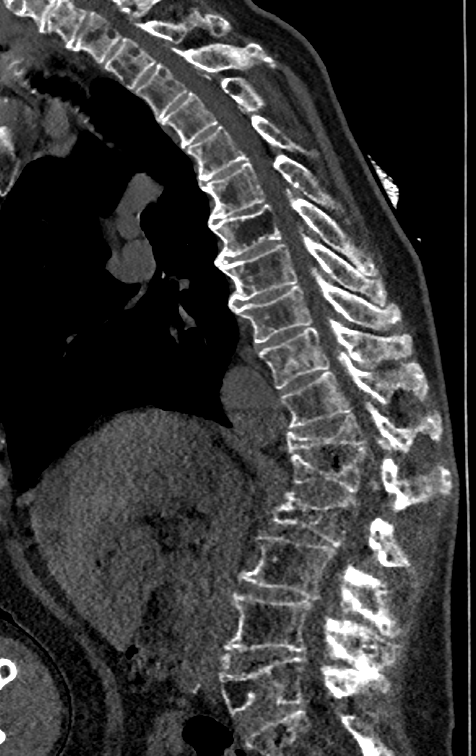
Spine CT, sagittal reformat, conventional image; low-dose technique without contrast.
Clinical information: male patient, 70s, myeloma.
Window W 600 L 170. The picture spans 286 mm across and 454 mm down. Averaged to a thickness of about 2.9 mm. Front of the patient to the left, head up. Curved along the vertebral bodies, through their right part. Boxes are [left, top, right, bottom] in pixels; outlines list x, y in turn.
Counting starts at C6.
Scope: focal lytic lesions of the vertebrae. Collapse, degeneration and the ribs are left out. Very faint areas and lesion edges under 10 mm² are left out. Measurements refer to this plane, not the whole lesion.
Levels shown: C6 to L5.
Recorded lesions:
5 mm focal lytic lesion, at [61, 27, 67, 32]. 14 mm focal lytic lesion, in 2 parts (size of the first), [86, 27, 103, 41] and [107, 30, 114, 38]. Focal lytic lesion, 17 mm, in 2 parts (size of the first), [112, 60, 131, 84] and [123, 57, 138, 73]. Focal lytic lesion, 7 mm, at [128, 48, 138, 56]. Focal lytic lesion, 13 mm, at [149, 88, 162, 107]. Focal lytic lesion, 5 mm, at [159, 69, 164, 76]. 6 mm focal lytic lesion, at [166, 80, 174, 86]. 11 mm focal lytic lesion, at [183, 120, 198, 138]. 9 mm focal lytic lesion, at [228, 82, 241, 93]. Focal lytic lesion, 7 mm, at [226, 148, 233, 158]. 15 mm focal lytic lesion, at [221, 182, 239, 203]. Focal lytic lesion, 27 mm, outline [266, 210, 272, 214, 272, 232, 264, 233, 255, 240, 252, 240, 249, 245, 244, 242, 237, 242, 235, 232, 239, 225, 246, 220, 261, 215]. Focal lytic lesion, 10 mm, in 2 parts (size of the first), [245, 263, 259, 274] and [254, 277, 260, 282]. Focal lytic lesion, 6 mm, at [271, 260, 279, 266]. 10 mm focal lytic lesion, at [266, 313, 278, 326]. Focal lytic lesion, 7 mm, at [283, 308, 288, 318]. 15 mm focal lytic lesion, at [278, 507, 301, 518]. 25 mm focal lytic lesion, in 2 parts (size of the first), outline [285, 548, 289, 548, 294, 551, 292, 554, 292, 562, 289, 564, 289, 566, 282, 566, 280, 570, 282, 573, 299, 575, 298, 583, 267, 582, 266, 578, 273, 577, 277, 573, 275, 570, 269, 574, 266, 573, 268, 561, 275, 562, 276, 556, 282, 554] and [296, 554, 304, 561]. 28 mm focal lytic lesion, outline [256, 604, 261, 606, 268, 605, 277, 610, 280, 625, 278, 625, 273, 618, 270, 618, 270, 630, 262, 639, 262, 642, 257, 643, 254, 641, 250, 645, 247, 645, 244, 640, 245, 628, 248, 626, 247, 619, 250, 616, 249, 610]. Focal lytic lesion, 20 mm, at [225, 680, 257, 707].
In all, 20 focal lytic lesions on this image.